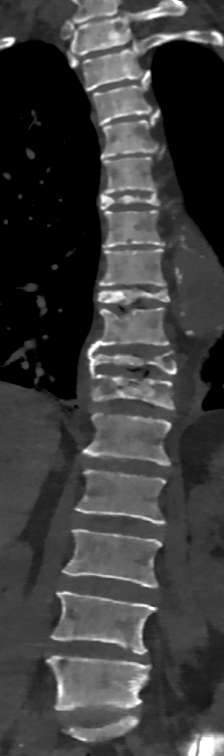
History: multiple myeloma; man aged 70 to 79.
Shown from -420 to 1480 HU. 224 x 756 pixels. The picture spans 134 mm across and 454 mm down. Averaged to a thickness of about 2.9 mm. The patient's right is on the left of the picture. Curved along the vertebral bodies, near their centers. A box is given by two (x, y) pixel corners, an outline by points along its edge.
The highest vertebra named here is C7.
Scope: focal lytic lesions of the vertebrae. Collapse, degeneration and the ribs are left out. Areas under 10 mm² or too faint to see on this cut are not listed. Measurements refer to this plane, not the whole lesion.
Spine CT, coronal reformat, monoenergetic 40 keV image; non-contrast, dual-layer spectral CT.
Levels shown: C7 to L5.
Spine lesions on this image:
Lytic lesion, 6 x 4 mm, at (114, 22)-(122, 29). 7 x 4 mm lytic lesion, at (109, 134)-(117, 143). 8 x 6 mm lytic lesion, at (133, 126)-(146, 136). Lytic lesion, 6 x 3 mm, at (111, 169)-(116, 178). 9 x 6 mm lytic lesion, at (163, 354)-(173, 366). 6 x 4 mm lytic lesion, at (104, 385)-(113, 392). Lytic lesion, 11 x 8 mm, at (152, 385)-(168, 397). Lytic lesion, 14 x 8 mm, at (140, 434)-(160, 446). Lytic lesion, 9 x 6 mm, at (67, 608)-(77, 620). 5 x 3 mm lytic lesion, at (60, 660)-(67, 665).
In all, ten lytic lesions on this image. The largest measures 14 x 8 mm.